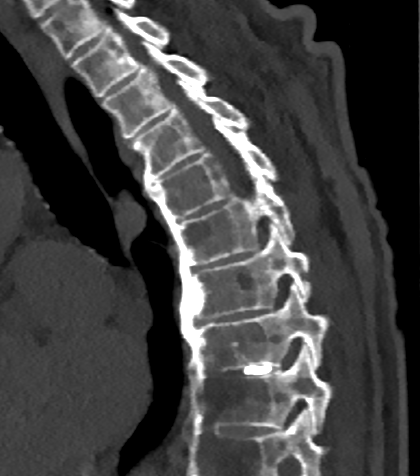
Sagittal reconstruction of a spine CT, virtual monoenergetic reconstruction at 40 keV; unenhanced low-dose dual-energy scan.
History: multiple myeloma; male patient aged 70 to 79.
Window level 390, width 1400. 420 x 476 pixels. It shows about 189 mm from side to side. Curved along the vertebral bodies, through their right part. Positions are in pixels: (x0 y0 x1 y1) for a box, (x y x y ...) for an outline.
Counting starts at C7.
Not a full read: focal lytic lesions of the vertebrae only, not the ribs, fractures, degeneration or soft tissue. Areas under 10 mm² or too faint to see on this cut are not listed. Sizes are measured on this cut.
Levels shown: C7 to T10.
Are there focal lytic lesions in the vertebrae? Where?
Partly visible focal osteolytic lesion, at (34 0 42 8). Focal osteolytic lesion, 0.6 x 0.4 cm, at (52 21 64 30). 0.5 x 0.3 cm focal osteolytic lesion, at (63 41 72 48). 0.6 x 0.3 cm focal osteolytic lesion, at (85 65 95 75). Focal osteolytic lesion, 0.7 x 0.4 cm, at (109 41 121 53). 1.2 x 1.0 cm focal osteolytic lesion, at (186 222 211 247). Focal osteolytic lesion, 0.9 x 0.7 cm, at (236 273 253 289). 0.8 x 0.7 cm focal osteolytic lesion, at (217 349 233 363). Focal osteolytic lesion, 0.6 x 0.3 cm, at (269 335 281 342). Focal osteolytic lesion, 0.4 x 0.4 cm, at (274 393 283 401). Partly visible focal osteolytic lesion, outline (214 379 233 380 246 393 241 404 226 407 217 415 212 432 218 439 229 439 233 444 254 442 257 445 259 457 249 466 252 473 248 475 199 475 197 446 199 436 205 432 202 425 210 409 197 397 204 389 204 381).
In all, eleven focal osteolytic lesions on this image.